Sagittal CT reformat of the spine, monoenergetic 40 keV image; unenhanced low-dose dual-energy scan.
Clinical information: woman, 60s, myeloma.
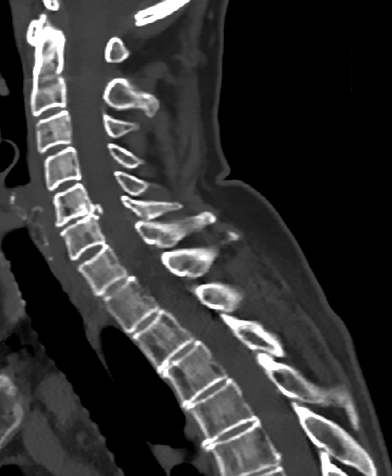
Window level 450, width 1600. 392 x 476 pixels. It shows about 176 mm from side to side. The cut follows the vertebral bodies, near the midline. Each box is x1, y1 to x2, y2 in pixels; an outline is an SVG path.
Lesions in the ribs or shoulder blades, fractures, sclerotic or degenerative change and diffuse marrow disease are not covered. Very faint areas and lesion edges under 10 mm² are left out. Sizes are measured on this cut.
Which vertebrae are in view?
Vertebrae in view: C1 to T6.
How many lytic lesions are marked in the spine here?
Six lytic lesions.
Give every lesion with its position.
Lytic lesion, 8 by 6 mm, at x1=38 y1=75 x2=55 y2=87.
Lytic lesion, 5 by 4 mm, at x1=64 y1=206 x2=73 y2=215.
Lytic lesion, 14 by 6 mm, seen as 2 separate areas, of which the first was measured, x1=144 y1=333 x2=166 y2=362 and x1=161 y1=315 x2=182 y2=340.
Lytic lesion, 16 by 5 mm, at x1=174 y1=367 x2=191 y2=398.
Lytic lesion, 11 by 4 mm, at x1=245 y1=333 x2=267 y2=345.
Lytic lesion, 14 by 4 mm, at x1=200 y1=405 x2=216 y2=434.